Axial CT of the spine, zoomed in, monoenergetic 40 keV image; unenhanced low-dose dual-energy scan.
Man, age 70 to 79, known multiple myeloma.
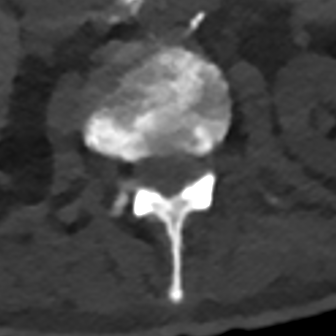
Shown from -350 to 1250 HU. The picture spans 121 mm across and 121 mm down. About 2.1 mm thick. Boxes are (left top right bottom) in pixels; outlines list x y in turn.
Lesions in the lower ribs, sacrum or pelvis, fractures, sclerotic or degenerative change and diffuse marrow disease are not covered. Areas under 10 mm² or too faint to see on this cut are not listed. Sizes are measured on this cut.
Lumbar spine.
Vertebra: (85 49 230 300).
Spine lesions on this image:
No lytic lesion was outlined on this cut.